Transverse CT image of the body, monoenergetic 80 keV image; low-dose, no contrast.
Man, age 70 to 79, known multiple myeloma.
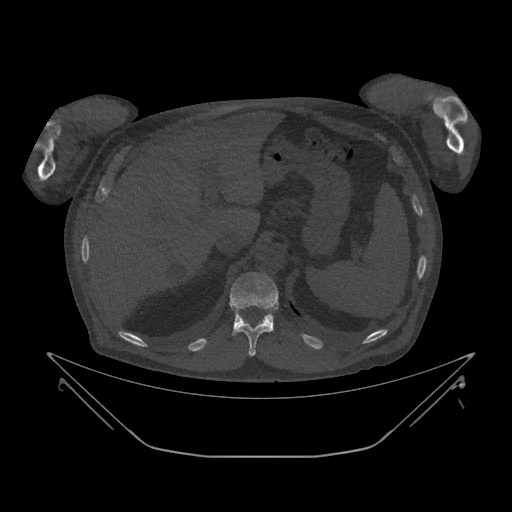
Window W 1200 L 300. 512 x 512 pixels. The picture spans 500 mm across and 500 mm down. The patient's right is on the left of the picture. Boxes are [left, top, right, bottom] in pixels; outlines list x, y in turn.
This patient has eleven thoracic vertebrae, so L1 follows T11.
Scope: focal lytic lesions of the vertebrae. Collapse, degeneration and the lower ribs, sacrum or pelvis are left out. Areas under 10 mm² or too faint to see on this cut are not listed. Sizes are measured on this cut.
Thoracic and lumbar spine.
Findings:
No focal lytic lesion is marked on this image.